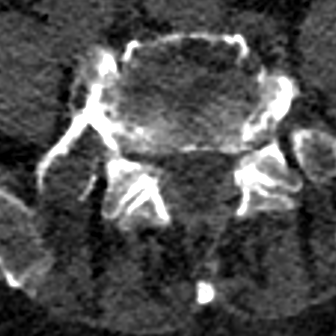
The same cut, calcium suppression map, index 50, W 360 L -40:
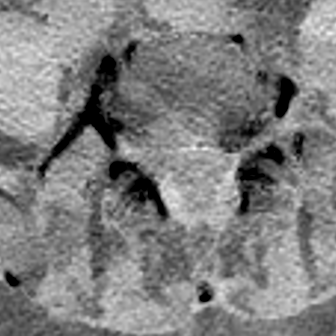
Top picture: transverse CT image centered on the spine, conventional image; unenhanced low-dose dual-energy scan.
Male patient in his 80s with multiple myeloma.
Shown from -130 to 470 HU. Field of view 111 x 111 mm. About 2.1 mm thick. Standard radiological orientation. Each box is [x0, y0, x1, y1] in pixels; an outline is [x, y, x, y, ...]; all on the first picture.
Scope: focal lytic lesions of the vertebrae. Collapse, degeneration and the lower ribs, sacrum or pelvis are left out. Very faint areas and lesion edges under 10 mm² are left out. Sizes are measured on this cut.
The slice lies in the lumbar spine.
Lesions:
8 x 4 mm focal lytic lesion, at [73, 85, 86, 108]. 4 x 3 mm focal lytic lesion, at [135, 82, 148, 92]. Focal lytic lesion, 21 x 9 mm, in 2 parts (size of the first), outline [185, 38, 206, 41, 210, 46, 210, 51, 220, 61, 227, 62, 230, 68, 224, 72, 218, 72, 207, 66, 200, 66, 185, 60, 180, 55, 170, 57, 170, 47, 180, 46] and [242, 56, 260, 75].
Summary: three focal lytic lesions. Largest: 21 x 9 mm.